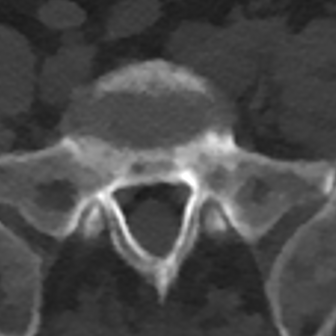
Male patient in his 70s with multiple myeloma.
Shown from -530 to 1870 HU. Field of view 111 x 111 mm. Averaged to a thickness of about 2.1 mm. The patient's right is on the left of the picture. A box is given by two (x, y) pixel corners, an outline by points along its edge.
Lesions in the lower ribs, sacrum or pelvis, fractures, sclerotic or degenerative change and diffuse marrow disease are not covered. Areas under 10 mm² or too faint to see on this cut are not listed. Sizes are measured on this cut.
Transverse CT image centered on the spine, monoenergetic 40 keV image; non-contrast, dual-layer spectral CT.
The slice lies in the lumbar spine.
The vertebra's cross-section is at (84, 61)-(225, 235).
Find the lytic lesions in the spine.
No focal lytic lesion is marked on this image.